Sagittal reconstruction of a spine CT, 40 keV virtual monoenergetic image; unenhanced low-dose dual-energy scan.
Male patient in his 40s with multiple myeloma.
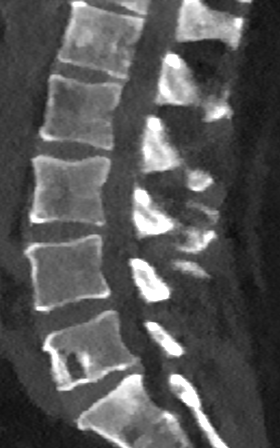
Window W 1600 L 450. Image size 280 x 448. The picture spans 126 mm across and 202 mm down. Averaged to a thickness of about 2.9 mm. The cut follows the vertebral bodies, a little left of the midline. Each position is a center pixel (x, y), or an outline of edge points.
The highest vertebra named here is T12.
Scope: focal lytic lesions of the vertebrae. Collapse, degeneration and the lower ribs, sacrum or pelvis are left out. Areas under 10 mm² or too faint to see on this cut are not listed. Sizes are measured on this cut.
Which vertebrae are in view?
Vertebrae in view: T12 to L5.
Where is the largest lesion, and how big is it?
12 mm focal lytic lesion, at center (75, 365).